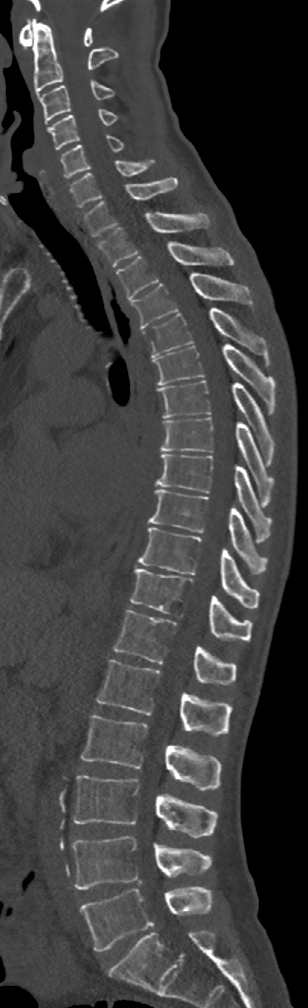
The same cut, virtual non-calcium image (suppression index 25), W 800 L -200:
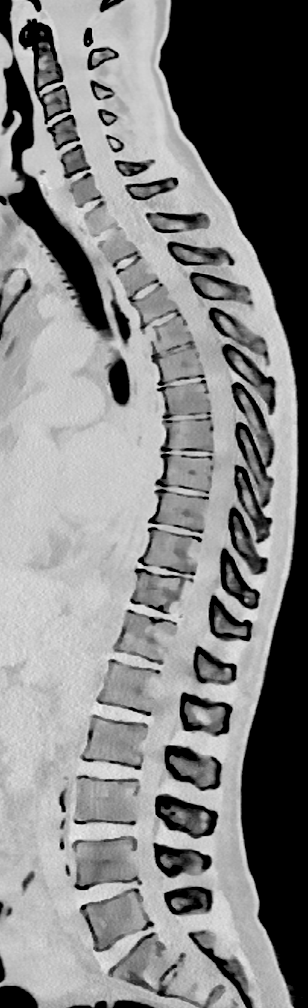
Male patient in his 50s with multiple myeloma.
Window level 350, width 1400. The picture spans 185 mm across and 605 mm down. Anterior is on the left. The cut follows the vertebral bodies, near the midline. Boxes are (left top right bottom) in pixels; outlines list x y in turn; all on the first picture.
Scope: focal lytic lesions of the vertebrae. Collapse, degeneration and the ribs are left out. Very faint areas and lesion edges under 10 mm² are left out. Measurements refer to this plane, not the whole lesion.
First image: sagittal CT reformat of the spine, standard (polyenergetic) image; non-contrast, dual-layer spectral CT.
Vertebrae in view: C1 to L5.
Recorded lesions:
Focal lytic lesion, 8 by 5 mm, at (39 57 46 69). 10 by 5 mm focal lytic lesion, at (145 326 156 340). 9 by 7 mm focal lytic lesion, at (160 500 172 513). 11 by 6 mm focal lytic lesion, at (187 541 197 556). Focal lytic lesion, 11 by 9 mm, at (169 601 183 616). Focal lytic lesion, 6 by 4 mm, at (125 632 132 640). Focal lytic lesion, 15 by 11 mm, at (154 630 172 652). Focal lytic lesion, 7 by 3 mm, at (113 690 118 700). 19 by 7 mm focal lytic lesion, at (130 898 144 928).
Summary: nine focal lytic lesions. The largest measures 19 by 7 mm.